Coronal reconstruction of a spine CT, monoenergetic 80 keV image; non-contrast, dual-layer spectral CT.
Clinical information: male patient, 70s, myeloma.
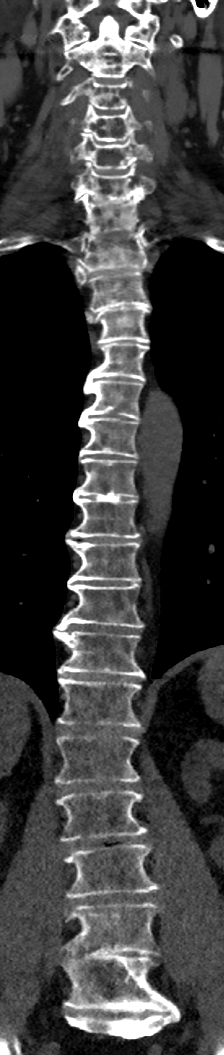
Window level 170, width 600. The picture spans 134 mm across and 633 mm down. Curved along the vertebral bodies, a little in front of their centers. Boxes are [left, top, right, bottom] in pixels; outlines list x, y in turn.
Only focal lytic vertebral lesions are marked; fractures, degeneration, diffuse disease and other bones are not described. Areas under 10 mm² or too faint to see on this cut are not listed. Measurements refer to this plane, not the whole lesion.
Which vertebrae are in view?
Levels shown: C1 to L5.
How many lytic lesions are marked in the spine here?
26 lytic lesions.
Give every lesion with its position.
- Lytic lesion, 1.1 x 0.6 cm, seen as 2 separate areas, of which the first was measured, [104, 53, 121, 63] and [105, 47, 115, 52].
- Lytic lesion, 0.8 x 0.6 cm, seen as 2 separate areas, of which the first was measured, [119, 87, 130, 98] and [107, 96, 118, 106].
- Lytic lesion, 1.1 x 1.0 cm, at [90, 119, 106, 136].
- Lytic lesion, 1.2 x 0.8 cm, at [111, 118, 124, 137].
- Lytic lesion, 0.7 x 0.3 cm, at [88, 140, 93, 150].
- Lytic lesion, 1.8 x 1.1 cm, at [96, 149, 124, 166].
- Lytic lesion, 1.1 x 0.8 cm, at [98, 179, 112, 193].
- Lytic lesion, 0.5 x 0.4 cm, at [93, 209, 100, 215].
- Lytic lesion, 0.9 x 0.6 cm, at [101, 219, 113, 229].
- Lytic lesion, 0.6 x 0.5 cm, seen as 2 separate areas, of which the first was measured, [88, 255, 97, 263] and [88, 242, 95, 251].
- Lytic lesion, 2.2 x 0.7 cm, at [103, 239, 138, 251].
- Lytic lesion, 0.5 x 0.3 cm, at [95, 280, 99, 288].
- Lytic lesion, 0.4 x 0.3 cm, at [134, 331, 140, 335].
- Lytic lesion, 0.8 x 0.5 cm, at [127, 347, 136, 357].
- Lytic lesion, 1.2 x 0.5 cm, seen as 2 separate areas, of which the first was measured, [114, 403, 134, 411] and [124, 386, 137, 397].
- Lytic lesion, 0.5 x 0.3 cm, at [91, 444, 98, 449].
- Lytic lesion, 0.7 x 0.3 cm, at [101, 433, 106, 444].
- Lytic lesion, 0.8 x 0.6 cm, at [101, 481, 110, 493].
- Lytic lesion, 1.3 x 0.8 cm, seen as 2 separate areas, of which the first was measured, [95, 502, 115, 516] and [94, 520, 111, 531].
- Lytic lesion, 1.0 x 0.6 cm, at [109, 548, 124, 558].
- Lytic lesion, 1.2 x 0.6 cm, seen as 3 separate areas, of which the first was measured, [112, 591, 123, 610], [124, 614, 134, 623] and [129, 590, 134, 602].
- Lytic lesion, 0.8 x 0.3 cm, at [124, 641, 129, 653].
- Lytic lesion, 0.5 x 0.3 cm, at [124, 742, 131, 747].
- Lytic lesion, 1.1 x 0.7 cm, at [110, 810, 121, 825].
- Lytic lesion, 0.5 x 0.4 cm, at [118, 878, 124, 885].
- Lytic lesion, 2.3 x 2.1 cm, outline [109, 963, 112, 963, 113, 967, 124, 968, 127, 971, 127, 974, 123, 980, 118, 977, 111, 980, 115, 984, 113, 989, 114, 993, 111, 999, 107, 999, 103, 996, 103, 993, 106, 989, 95, 983, 96, 976, 91, 971, 94, 966, 106, 968].